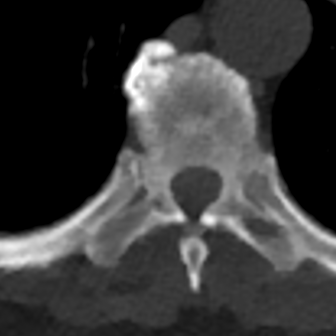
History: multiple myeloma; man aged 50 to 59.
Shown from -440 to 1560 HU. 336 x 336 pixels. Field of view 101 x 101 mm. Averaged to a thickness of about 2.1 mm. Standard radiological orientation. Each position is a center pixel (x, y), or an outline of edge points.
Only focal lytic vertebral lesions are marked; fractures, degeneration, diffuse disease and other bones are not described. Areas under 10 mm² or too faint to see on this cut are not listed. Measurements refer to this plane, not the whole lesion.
Axial CT of the spine, zoomed in, virtual monoenergetic reconstruction at 40 keV; low-dose technique without contrast.
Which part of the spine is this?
Thoracic spine.
The slice cuts parts of T7 and T8.
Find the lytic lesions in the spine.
No lytic lesion is recorded on this cut.